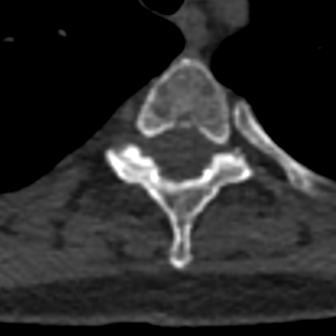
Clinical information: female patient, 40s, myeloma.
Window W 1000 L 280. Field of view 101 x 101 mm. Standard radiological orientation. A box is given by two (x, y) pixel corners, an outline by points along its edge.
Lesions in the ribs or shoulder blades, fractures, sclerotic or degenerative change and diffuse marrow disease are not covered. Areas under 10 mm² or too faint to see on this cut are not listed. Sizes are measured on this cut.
Axial CT slice, enlarged on the vertebra, conventional reconstruction; low-dose technique without contrast.
Region: thoracic spine.
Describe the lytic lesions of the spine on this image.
5 x 4 mm osteolytic lesion, at (154, 105)-(169, 117).
Summary: one osteolytic lesion.